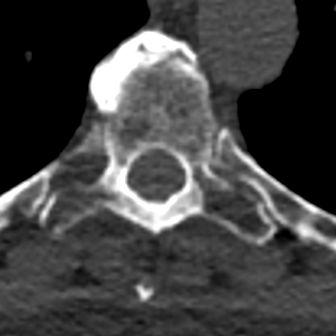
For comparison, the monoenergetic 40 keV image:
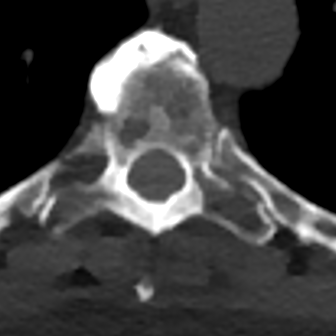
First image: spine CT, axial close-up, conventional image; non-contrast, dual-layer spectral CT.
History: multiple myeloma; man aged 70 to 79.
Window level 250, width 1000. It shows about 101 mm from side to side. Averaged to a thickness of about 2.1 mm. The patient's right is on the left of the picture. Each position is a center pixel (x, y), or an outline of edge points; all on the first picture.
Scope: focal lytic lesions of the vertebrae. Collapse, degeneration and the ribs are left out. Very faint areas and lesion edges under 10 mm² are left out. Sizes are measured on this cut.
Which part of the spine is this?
Thoracic spine.
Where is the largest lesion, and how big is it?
Osteolytic lesion, 1.0 x 0.7 cm, at center (133, 132).